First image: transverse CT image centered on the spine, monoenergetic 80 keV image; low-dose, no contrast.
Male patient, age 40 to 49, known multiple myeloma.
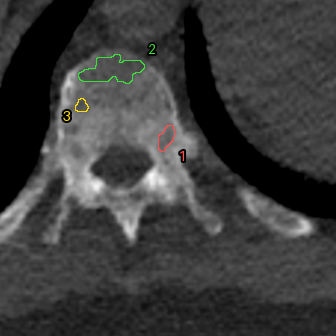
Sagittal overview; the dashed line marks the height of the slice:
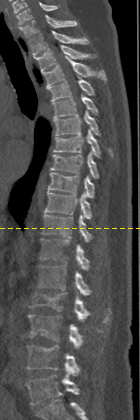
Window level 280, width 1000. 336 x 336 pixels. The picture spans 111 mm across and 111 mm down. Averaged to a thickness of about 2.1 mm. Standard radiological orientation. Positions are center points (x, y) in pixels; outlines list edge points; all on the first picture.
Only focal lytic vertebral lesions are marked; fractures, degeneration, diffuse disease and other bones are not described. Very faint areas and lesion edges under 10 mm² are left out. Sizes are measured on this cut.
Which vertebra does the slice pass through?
Level: T11.
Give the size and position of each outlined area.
1. Focal lytic lesion, 0.9 x 0.4 cm, at center (166, 138).
2. Focal lytic lesion, 2.2 x 0.9 cm, at center (111, 68).
3. Focal lytic lesion, 0.4 x 0.4 cm, at center (81, 104).